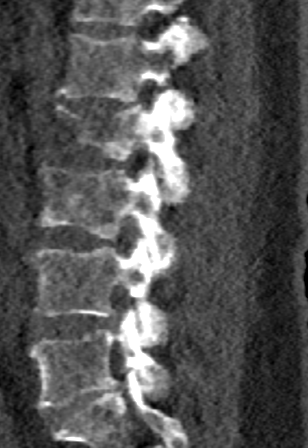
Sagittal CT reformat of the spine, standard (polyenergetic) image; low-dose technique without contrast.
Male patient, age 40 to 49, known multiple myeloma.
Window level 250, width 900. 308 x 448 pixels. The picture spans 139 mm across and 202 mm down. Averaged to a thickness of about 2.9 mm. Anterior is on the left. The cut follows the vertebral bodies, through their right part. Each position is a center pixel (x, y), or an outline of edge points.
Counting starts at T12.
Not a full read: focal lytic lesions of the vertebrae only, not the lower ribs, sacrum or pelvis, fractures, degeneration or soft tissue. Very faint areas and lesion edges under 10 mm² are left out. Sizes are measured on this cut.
Vertebrae in view: T12 to L5.
Recorded lesions:
[{"label": "osteolytic lesion", "size": "7 mm", "location": "center (86, 7)"},
{"label": "osteolytic lesion", "size": "9 mm", "location": "center (105, 79)"},
{"label": "osteolytic lesion", "size": "16 mm", "location": "in 2 parts (size of the first), center (99, 127) and center (69, 129)"},
{"label": "osteolytic lesion", "size": "10 mm", "location": "center (102, 217)"},
{"label": "osteolytic lesion", "size": "16 mm", "location": "center (88, 352)"}]